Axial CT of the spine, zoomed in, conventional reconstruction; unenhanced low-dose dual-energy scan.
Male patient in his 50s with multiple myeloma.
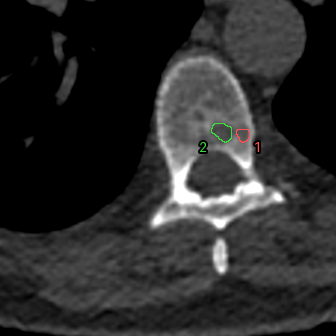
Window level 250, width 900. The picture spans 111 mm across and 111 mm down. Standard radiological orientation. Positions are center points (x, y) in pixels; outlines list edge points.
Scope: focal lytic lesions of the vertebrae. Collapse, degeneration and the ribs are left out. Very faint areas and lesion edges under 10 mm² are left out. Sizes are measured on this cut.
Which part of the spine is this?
Region: thoracic spine.
The slice cuts parts of T6 and T7.
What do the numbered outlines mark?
1. 4 x 4 mm osteolytic lesion, at center (242, 135).
2. 7 x 5 mm osteolytic lesion, at center (221, 132).